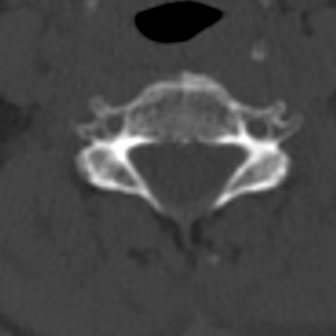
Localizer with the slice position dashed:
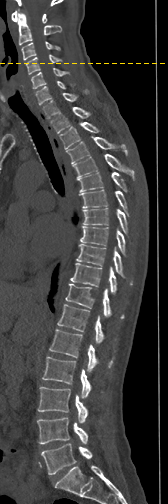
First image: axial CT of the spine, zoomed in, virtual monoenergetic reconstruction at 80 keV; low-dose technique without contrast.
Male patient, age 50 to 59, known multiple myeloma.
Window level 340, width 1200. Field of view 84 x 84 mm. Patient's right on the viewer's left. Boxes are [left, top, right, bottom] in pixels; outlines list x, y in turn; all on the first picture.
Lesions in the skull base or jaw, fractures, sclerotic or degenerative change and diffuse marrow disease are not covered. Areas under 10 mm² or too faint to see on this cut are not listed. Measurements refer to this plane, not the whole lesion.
The slice passes through C4.
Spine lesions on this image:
No lytic lesion is recorded on this cut.